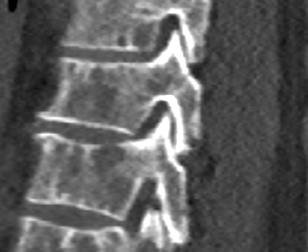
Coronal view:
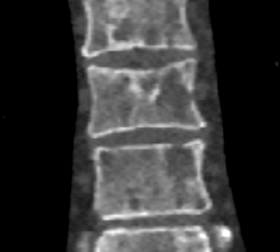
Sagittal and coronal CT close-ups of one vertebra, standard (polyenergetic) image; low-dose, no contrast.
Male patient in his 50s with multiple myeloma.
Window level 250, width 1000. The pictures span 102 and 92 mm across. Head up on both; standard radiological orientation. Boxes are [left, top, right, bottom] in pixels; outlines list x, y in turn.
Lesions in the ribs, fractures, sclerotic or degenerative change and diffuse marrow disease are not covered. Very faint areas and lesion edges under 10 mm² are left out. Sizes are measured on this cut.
Region: thoracic spine.
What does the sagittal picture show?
Partly visible osteolytic lesion, outline [111, 0, 117, 0, 119, 3, 113, 14, 100, 20, 94, 19, 91, 8, 101, 13]. 6 x 5 mm osteolytic lesion, at [135, 31, 149, 45]. 20 x 17 mm osteolytic lesion, outline [96, 69, 113, 76, 104, 80, 107, 85, 116, 89, 114, 102, 108, 114, 111, 118, 116, 115, 112, 123, 107, 120, 94, 119, 91, 115, 94, 101, 91, 98, 84, 102, 74, 116, 65, 114, 63, 111, 73, 91, 92, 82, 91, 73]. 22 x 12 mm osteolytic lesion, seen as 2 separate areas, of which the first was measured, [91, 144, 131, 211] and [68, 146, 81, 176]. Partly visible osteolytic lesion, at [74, 236, 95, 251].
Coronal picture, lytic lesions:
Osteolytic lesion, 6 x 4 mm, at [94, 32, 106, 48]. 8 x 5 mm osteolytic lesion, seen as 2 separate areas, of which the first was measured, [115, 19, 134, 39] and [144, 26, 158, 44]. 6 x 4 mm osteolytic lesion, at [167, 2, 179, 21]. Osteolytic lesion, 17 x 11 mm, seen as 2 separate areas, of which the first was measured, [156, 69, 190, 120] and [142, 75, 157, 90]. 6 x 5 mm osteolytic lesion, at [100, 152, 114, 169]. Osteolytic lesion, 12 x 9 mm, at [165, 144, 193, 181].